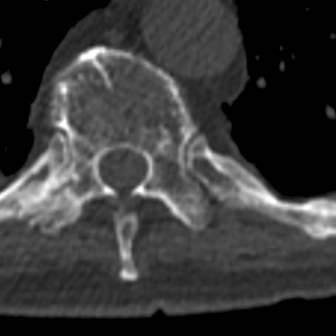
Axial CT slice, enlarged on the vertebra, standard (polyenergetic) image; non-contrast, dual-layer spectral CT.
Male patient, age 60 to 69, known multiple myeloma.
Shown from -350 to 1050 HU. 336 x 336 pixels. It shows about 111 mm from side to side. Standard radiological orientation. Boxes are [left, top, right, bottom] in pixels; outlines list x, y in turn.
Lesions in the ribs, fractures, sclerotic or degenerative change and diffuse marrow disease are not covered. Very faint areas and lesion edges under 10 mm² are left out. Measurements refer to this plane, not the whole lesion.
Region: thoracic spine.
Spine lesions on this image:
35 mm focal osteolytic lesion, outline [120, 59, 127, 59, 139, 66, 141, 81, 146, 78, 156, 82, 160, 91, 149, 91, 143, 97, 142, 105, 148, 108, 150, 114, 161, 115, 164, 102, 168, 103, 166, 110, 178, 123, 177, 142, 162, 123, 148, 126, 144, 115, 136, 119, 130, 117, 127, 104, 124, 115, 121, 109, 111, 109, 106, 113, 103, 109, 99, 112, 102, 99, 93, 92, 93, 87, 103, 86, 106, 91, 113, 90, 114, 82, 105, 66, 112, 66, 114, 60].
Total: one focal osteolytic lesion.